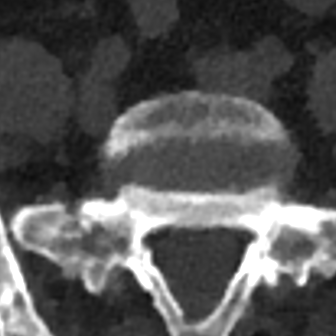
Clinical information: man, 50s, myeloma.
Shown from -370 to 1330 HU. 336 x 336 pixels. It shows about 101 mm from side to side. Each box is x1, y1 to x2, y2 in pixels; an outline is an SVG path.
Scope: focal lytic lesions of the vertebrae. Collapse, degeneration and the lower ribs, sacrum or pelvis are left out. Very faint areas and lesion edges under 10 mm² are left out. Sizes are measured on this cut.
Spine CT, axial close-up, 40 keV virtual monoenergetic image; unenhanced low-dose dual-energy scan.
Region: lumbar spine.
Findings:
No lytic lesion is recorded on this cut.